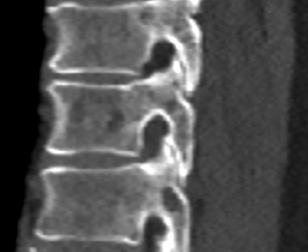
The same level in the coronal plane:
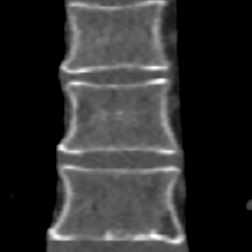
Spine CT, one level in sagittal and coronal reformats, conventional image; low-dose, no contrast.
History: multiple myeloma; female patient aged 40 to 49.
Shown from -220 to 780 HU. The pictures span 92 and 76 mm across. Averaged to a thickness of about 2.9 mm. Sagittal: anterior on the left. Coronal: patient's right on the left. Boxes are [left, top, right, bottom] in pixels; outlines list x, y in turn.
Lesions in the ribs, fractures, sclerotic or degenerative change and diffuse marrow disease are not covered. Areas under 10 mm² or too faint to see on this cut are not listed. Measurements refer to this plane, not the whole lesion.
Region: thoracic spine.
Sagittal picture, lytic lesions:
[{"label": "focal lytic lesion", "size": "6 by 3 mm", "location": "[83, 42, 100, 52]"},
{"label": "focal lytic lesion", "size": "8 by 4 mm", "location": "[70, 100, 85, 124]"},
{"label": "focal lytic lesion", "size": "8 by 5 mm", "location": "[107, 107, 123, 132]"}]
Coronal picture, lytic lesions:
[{"label": "focal lytic lesion", "size": "7 by 5 mm", "location": "[76, 99, 92, 123]"},
{"label": "focal lytic lesion", "size": "8 by 4 mm", "location": "[161, 213, 176, 237]"}]
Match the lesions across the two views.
The lesion at [70, 100, 85, 124] (sagittal) is the one at [76, 99, 92, 123] (coronal): 5 mm front to back, 5 mm side to side, 7 mm tall.